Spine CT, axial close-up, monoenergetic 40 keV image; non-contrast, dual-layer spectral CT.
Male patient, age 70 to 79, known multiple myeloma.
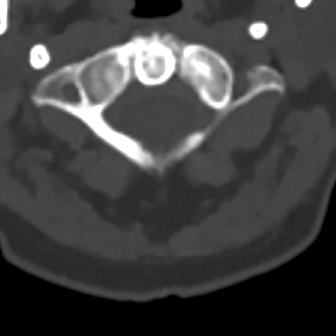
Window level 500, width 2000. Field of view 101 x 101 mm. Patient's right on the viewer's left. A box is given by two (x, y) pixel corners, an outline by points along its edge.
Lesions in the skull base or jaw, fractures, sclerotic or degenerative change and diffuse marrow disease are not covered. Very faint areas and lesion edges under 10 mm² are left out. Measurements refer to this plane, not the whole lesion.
Levels in the slice: C1 and C2.
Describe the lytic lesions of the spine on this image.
No focal lytic lesion is marked on this image.